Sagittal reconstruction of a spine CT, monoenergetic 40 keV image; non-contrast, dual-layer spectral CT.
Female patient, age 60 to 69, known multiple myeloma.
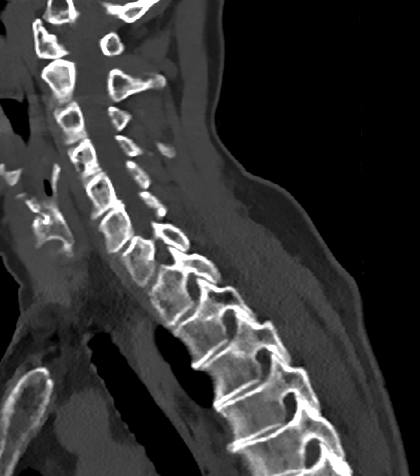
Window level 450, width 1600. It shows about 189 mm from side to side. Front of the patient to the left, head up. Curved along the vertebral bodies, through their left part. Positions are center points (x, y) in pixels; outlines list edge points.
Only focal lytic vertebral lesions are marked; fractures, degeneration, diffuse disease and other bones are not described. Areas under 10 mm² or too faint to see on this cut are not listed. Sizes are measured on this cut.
Vertebrae in view: C1 to T6.
Lesions:
| Label | Size on this cut | Position |
|---|---|---|
| focal lytic lesion | 0.7 x 0.5 cm | center (70, 118) |
| focal lytic lesion | 0.8 x 0.4 cm | center (166, 307) |
| focal lytic lesion | 0.6 x 0.3 cm | center (225, 296) |